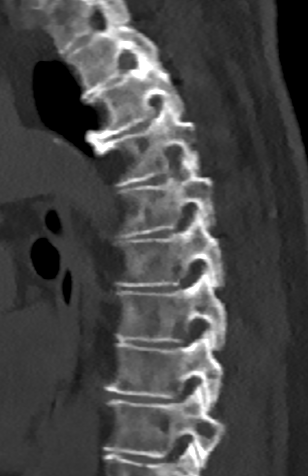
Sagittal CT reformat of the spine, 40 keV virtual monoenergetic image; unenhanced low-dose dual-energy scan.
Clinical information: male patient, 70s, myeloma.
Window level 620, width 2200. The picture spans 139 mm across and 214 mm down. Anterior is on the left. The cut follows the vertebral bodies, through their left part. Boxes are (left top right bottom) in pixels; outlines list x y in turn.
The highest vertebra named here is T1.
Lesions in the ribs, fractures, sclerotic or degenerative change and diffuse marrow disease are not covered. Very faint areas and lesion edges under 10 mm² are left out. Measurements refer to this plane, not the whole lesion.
Levels shown: T1 to T10.
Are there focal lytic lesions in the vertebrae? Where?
11 mm focal osteolytic lesion, at (52 6 72 29). 7 mm focal osteolytic lesion, at (136 136 148 151). Focal osteolytic lesion, 8 mm, at (145 256 161 269). 7 mm focal osteolytic lesion, at (172 263 181 276). Focal osteolytic lesion, 14 mm, outline (155 305 159 308 157 312 159 317 159 329 156 334 150 336 145 328 149 319 148 316). 9 mm focal osteolytic lesion, at (173 320 185 338). 6 mm focal osteolytic lesion, at (167 381 178 390). Focal osteolytic lesion, 12 mm, at (151 411 168 433). Partly shown focal osteolytic lesion, at (110 465 119 475).
Total: nine focal osteolytic lesions.